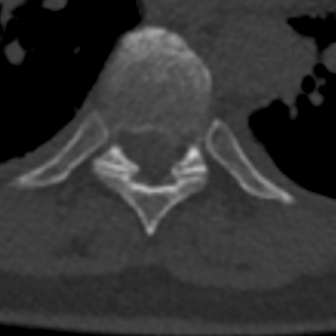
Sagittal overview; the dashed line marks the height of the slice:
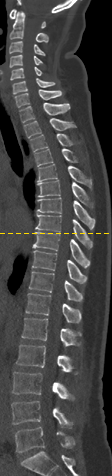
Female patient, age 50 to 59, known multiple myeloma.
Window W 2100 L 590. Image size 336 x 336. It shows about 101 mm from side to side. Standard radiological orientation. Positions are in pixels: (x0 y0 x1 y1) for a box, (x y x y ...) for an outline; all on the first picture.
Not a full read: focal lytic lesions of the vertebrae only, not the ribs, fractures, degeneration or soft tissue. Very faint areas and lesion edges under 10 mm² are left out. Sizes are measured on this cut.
First image: axial CT of the spine, zoomed in, conventional image; non-contrast, dual-layer spectral CT.
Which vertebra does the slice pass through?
Levels in the slice: T8 and T9.
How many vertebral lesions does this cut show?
No lytic lesion is recorded on this cut.